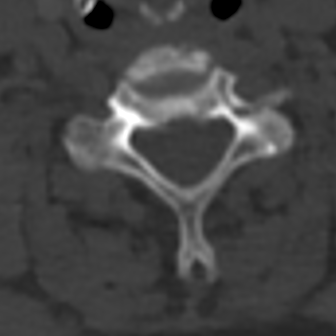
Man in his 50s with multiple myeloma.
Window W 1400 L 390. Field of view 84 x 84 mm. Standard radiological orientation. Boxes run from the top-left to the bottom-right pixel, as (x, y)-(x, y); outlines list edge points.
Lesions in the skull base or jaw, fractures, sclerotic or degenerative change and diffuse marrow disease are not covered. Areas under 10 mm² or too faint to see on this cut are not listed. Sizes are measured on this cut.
Spine CT, axial close-up, 80 keV virtual monoenergetic image; low-dose, no contrast.
Cervical spine.
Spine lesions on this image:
No lytic lesion is recorded on this cut.